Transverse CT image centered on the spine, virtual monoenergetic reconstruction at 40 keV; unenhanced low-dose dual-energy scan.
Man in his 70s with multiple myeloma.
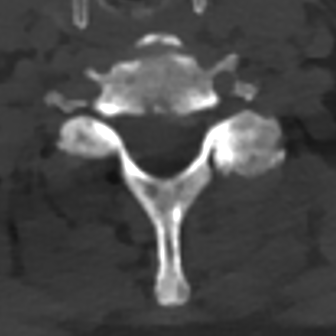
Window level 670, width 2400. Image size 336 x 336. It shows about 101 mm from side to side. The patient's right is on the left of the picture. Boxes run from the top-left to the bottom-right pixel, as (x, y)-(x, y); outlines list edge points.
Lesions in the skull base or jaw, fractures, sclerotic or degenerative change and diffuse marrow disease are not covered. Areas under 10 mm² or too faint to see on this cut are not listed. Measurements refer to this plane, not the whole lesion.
The slice lies in the cervical spine.
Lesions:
No lytic lesion is recorded on this cut.